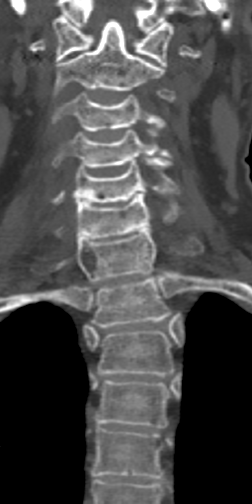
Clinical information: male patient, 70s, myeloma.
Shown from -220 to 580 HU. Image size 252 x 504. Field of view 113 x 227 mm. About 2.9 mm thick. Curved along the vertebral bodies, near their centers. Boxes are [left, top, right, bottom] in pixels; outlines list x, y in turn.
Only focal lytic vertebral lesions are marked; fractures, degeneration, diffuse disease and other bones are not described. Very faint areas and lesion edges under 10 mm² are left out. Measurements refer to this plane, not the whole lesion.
Coronal reconstruction of a spine CT, virtual monoenergetic reconstruction at 120 keV; low-dose, no contrast.
Vertebrae in view: C1 to T5.
Recorded lesions:
Focal osteolytic lesion, 14 x 6 mm, at [82, 241, 95, 271]. 5 x 4 mm focal osteolytic lesion, at [150, 439, 160, 447].
In all, two focal osteolytic lesions on this image. Largest: 14 x 6 mm.